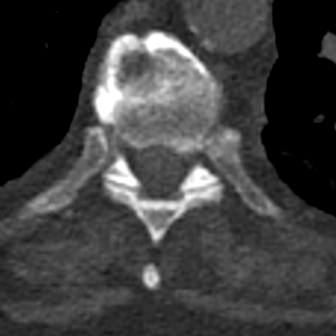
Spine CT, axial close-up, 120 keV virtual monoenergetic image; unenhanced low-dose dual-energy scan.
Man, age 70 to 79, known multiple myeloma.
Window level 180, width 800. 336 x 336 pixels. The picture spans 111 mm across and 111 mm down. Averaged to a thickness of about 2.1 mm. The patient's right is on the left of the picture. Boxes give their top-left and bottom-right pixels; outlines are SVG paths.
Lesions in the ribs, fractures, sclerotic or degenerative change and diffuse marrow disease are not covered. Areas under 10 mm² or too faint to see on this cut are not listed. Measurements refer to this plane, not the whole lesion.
Thoracic spine.
The slice cuts parts of T7, T8 and T9.
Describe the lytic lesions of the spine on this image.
[{"label": "focal lytic lesion", "size": "12 x 6 mm", "location": "x1=122 y1=53 x2=148 y2=80"}]